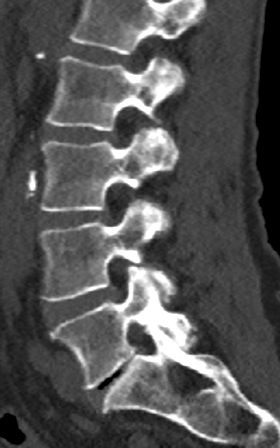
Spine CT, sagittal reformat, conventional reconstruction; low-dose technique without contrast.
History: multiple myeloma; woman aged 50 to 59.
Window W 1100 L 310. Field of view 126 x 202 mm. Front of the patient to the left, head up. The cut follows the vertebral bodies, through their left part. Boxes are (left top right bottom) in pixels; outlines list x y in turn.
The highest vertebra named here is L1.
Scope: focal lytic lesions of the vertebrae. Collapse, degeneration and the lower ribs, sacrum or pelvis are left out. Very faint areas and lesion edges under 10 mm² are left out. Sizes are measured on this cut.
The image shows L1 to L5.
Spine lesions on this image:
| Label | Size on this cut | Position |
|---|---|---|
| focal lytic lesion | 11 mm, about 70 HU inside | (70 78 88 98) |
| focal lytic lesion | 8 mm | (77 247 93 260) |